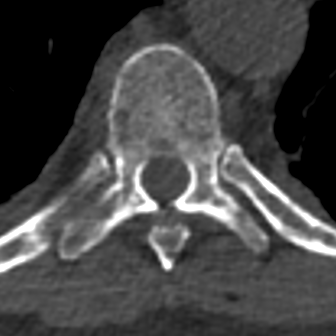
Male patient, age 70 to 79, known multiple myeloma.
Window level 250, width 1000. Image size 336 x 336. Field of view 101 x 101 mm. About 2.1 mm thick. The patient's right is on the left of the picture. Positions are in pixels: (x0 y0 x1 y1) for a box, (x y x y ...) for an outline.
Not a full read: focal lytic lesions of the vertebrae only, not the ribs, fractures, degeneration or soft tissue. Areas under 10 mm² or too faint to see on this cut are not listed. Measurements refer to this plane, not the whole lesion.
Spine CT, axial close-up, conventional image; non-contrast, dual-layer spectral CT.
Region: thoracic spine.
The vertebra's cross-section is at (58 44 268 258).
Spine lesions on this image:
Osteolytic lesion, 5 by 4 mm, at (116 109 128 124).
Summary: one osteolytic lesion.